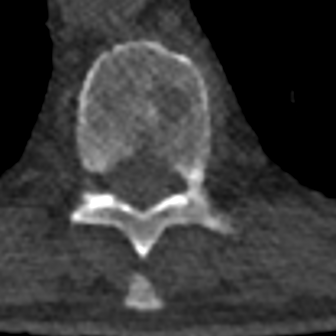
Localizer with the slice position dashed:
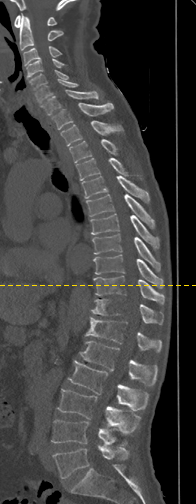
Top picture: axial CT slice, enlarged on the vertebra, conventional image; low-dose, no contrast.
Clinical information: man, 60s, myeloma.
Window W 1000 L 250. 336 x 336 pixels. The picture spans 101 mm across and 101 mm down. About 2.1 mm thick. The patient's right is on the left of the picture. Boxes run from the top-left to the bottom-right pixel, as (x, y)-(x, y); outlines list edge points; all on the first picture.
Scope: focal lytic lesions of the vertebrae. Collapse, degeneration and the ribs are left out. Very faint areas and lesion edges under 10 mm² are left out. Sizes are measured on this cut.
The slice cuts parts of T9 and T10.
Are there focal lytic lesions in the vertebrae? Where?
- 1.4 x 1.2 cm lytic lesion, at (149, 84)-(190, 128).